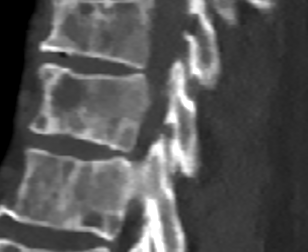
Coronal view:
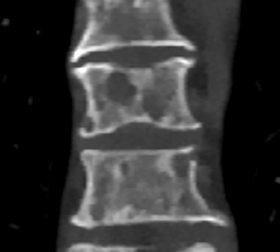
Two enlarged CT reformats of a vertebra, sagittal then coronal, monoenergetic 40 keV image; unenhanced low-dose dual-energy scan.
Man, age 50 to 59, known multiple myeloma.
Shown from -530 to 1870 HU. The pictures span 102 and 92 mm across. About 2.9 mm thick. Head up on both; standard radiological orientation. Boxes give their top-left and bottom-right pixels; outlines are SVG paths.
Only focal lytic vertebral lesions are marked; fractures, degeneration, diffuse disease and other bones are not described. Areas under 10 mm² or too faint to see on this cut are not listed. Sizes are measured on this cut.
Thoracic spine.
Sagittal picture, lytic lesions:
- 12 x 6 mm lytic lesion, in 2 parts (size of the first), x1=63 y1=16 x2=85 y2=48 and x1=103 y1=34 x2=111 y2=47.
- 4 x 4 mm lytic lesion, at x1=80 y1=4 x2=91 y2=15.
- 14 x 10 mm lytic lesion, at x1=54 y1=75 x2=85 y2=114.
- 6 x 5 mm lytic lesion, at x1=84 y1=212 x2=101 y2=227.
- 5 x 3 mm lytic lesion, at x1=107 y1=216 x2=117 y2=229.
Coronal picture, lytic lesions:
- 18 x 9 mm lytic lesion, at x1=96 y1=6 x2=145 y2=41.
- 5 x 2 mm lytic lesion, at x1=84 y1=118 x2=91 y2=130.
- 14 x 11 mm lytic lesion, at x1=94 y1=72 x2=136 y2=107.
- 9 x 7 mm lytic lesion, at x1=143 y1=93 x2=165 y2=119.
- 12 x 5 mm lytic lesion, at x1=89 y1=183 x2=106 y2=219.
- 9 x 6 mm lytic lesion, at x1=173 y1=152 x2=195 y2=176.
- 6 x 5 mm lytic lesion, at x1=178 y1=193 x2=195 y2=208.
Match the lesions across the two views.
The lesion at x1=54 y1=75 x2=85 y2=114 (sagittal) is the one at x1=94 y1=72 x2=136 y2=107 (coronal): 10 mm front to back, 14 mm side to side, 13 mm tall.